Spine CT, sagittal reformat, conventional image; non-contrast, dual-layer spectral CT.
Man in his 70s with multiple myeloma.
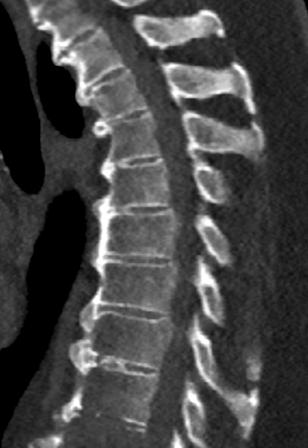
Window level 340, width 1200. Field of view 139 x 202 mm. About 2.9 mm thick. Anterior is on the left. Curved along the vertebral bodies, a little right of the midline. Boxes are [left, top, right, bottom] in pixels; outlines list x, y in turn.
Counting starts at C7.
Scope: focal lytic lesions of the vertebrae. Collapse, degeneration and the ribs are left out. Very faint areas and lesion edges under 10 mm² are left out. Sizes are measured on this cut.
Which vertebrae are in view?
The image shows C7 to T10.
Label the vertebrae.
C7: [25, 0, 46, 15]; T1: [32, 0, 144, 59]; T2: [56, 10, 224, 102]; T3: [82, 61, 254, 131]; T4: [96, 96, 263, 168]; T5: [97, 148, 227, 210]; T6: [96, 209, 230, 265]; T7: [86, 259, 259, 374]; T8: [69, 308, 257, 435]; T9: [64, 357, 206, 447]; T10: [36, 411, 183, 447]
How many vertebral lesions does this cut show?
Five focal lytic lesions.
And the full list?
Focal lytic lesion, 0.8 x 0.6 cm, at [116, 170, 132, 182].
Focal lytic lesion, 0.6 x 0.4 cm, at [116, 237, 125, 247].
Focal lytic lesion, 1.8 x 1.2 cm, at [95, 316, 122, 354]; mean about 40 HU.
Focal lytic lesion, 2.3 x 1.7 cm, outline [92, 368, 101, 368, 106, 374, 115, 377, 116, 382, 121, 382, 125, 377, 128, 384, 125, 390, 119, 389, 115, 381, 104, 385, 100, 397, 100, 403, 102, 405, 100, 409, 86, 406, 83, 402, 84, 392, 86, 390, 84, 378, 90, 374]; mean about 30 HU.
Focal lytic lesion, partly visible, outline [71, 422, 122, 428, 138, 434, 141, 444, 139, 447, 65, 447, 65, 439, 71, 437, 67, 433]; mean about 30 HU.